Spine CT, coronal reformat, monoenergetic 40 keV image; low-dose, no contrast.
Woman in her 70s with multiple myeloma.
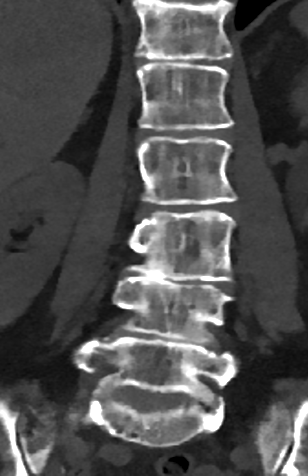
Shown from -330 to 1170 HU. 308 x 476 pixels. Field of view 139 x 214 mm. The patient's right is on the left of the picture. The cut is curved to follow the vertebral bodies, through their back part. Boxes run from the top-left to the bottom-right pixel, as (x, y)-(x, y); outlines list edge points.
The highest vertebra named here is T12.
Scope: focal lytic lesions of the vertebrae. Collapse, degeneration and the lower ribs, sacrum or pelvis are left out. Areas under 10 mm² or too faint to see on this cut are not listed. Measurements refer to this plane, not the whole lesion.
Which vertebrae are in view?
Levels shown: T12 to L5.
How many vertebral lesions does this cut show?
Two focal osteolytic lesions.
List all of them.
6 x 4 mm focal osteolytic lesion, at (146, 86)-(156, 99).
22 x 10 mm focal osteolytic lesion, outline (187, 220) (194, 222) (193, 232) (189, 236) (198, 241) (198, 257) (187, 257) (176, 266) (176, 255) (180, 254) (183, 249) (186, 248) (185, 222).